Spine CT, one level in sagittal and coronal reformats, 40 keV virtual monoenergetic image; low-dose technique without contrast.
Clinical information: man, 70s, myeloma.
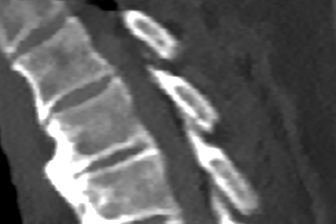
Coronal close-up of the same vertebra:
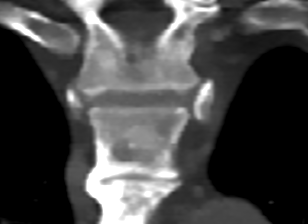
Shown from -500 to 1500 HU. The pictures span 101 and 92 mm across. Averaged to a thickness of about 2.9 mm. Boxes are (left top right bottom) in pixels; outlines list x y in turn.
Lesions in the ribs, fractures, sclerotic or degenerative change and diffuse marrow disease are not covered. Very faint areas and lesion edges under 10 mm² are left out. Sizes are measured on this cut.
Thoracic spine.
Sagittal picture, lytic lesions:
Osteolytic lesion, 6 x 4 mm, at (53 49 68 67).
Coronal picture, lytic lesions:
Osteolytic lesion, 8 x 6 mm, at (111 140 131 161).